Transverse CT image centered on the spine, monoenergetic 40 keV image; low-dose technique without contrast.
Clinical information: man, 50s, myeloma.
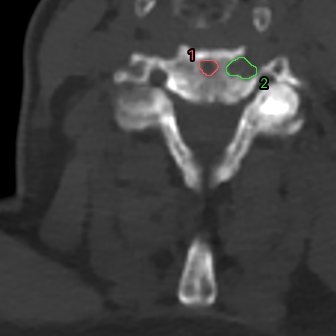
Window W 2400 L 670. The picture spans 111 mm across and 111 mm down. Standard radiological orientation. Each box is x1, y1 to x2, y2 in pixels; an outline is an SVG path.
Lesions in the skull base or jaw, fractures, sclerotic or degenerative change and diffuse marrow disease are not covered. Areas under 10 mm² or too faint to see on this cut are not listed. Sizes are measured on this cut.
The slice lies in the cervical spine.
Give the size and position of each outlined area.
1. Focal lytic lesion, 6 by 4 mm, at x1=200 y1=61 x2=217 y2=74.
2. Focal lytic lesion, 10 by 6 mm, at x1=227 y1=58 x2=255 y2=77.